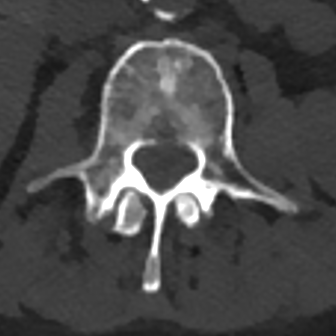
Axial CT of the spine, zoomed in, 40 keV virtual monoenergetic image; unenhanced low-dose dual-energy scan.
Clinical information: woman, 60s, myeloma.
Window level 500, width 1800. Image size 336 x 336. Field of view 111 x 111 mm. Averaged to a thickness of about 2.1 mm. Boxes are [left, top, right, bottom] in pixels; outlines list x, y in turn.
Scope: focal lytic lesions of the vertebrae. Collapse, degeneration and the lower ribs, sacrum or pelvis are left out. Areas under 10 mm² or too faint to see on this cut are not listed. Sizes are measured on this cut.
Lumbar spine.
Levels in the slice: L2 and L3.
The vertebra's cross-section is at [29, 38, 297, 292].
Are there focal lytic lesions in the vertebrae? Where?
- Lytic lesion, 0.7 x 0.5 cm, at [113, 99, 133, 117].
- Lytic lesion, 1.2 x 0.6 cm, outline [211, 98, 221, 98, 222, 101, 224, 123, 220, 132, 217, 131, 214, 119, 216, 110, 205, 107, 205, 102].